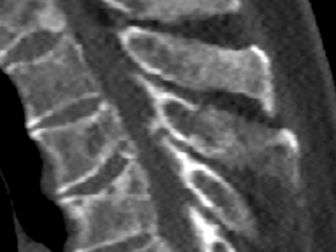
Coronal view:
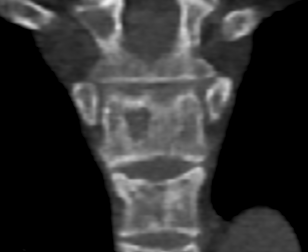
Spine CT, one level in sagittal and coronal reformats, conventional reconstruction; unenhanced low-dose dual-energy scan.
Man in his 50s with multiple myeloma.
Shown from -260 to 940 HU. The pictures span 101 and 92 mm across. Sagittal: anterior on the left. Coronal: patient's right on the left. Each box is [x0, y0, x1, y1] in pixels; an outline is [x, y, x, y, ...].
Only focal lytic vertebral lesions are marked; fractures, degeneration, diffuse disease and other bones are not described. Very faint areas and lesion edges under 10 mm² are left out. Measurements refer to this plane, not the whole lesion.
Region: thoracic spine.
The pictures are centered on T4. Also in view: T2, T3, T5 and T6.
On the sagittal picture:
- Lytic lesion, partly visible, outline [30, 0, 35, 0, 41, 9, 33, 10, 32, 18, 26, 23, 15, 25, 15, 20, 26, 11].
- Lytic lesion, 6 mm, at [59, 139, 68, 156].
- Lytic lesion, 11 mm, outline [102, 123, 107, 124, 104, 142, 96, 153, 89, 154, 85, 145, 85, 131, 93, 125]; mean about 110 HU.
- Lytic lesion, 14 mm, outline [99, 203, 109, 204, 126, 217, 122, 224, 112, 228, 110, 234, 103, 239, 90, 241, 93, 220, 89, 216]; mean about 160 HU.
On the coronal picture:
- Lytic lesion, 8 mm, outline [98, 9, 107, 13, 114, 24, 104, 36, 98, 35, 88, 21, 90, 14]; mean about 70 HU.
- Lytic lesion, 10 mm, outline [141, 108, 146, 109, 150, 117, 147, 121, 147, 135, 136, 140, 129, 136, 125, 113]; mean about 90 HU.
- Lytic lesion, 6 mm, at [181, 119, 196, 138].
- Lytic lesion, 14 mm, outline [144, 185, 158, 185, 163, 188, 163, 199, 158, 203, 163, 213, 159, 218, 147, 214, 144, 217, 146, 222, 135, 226, 132, 218, 135, 215, 136, 204, 132, 199, 141, 195, 137, 191]; mean about 180 HU.
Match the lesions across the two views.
The lesion at [59, 139, 68, 156] (sagittal) is the one at [181, 119, 196, 138] (coronal): 3 mm front to back, 5 mm side to side, 6 mm tall.
Sagittal [85, 123, 107, 154] matches coronal [125, 108, 150, 140]; AP 7 mm, transverse 8 mm, craniocaudal 10 mm.
The lesion at [89, 203, 126, 241] (sagittal) is the one at [132, 185, 163, 226] (coronal): 11 mm front to back, 9 mm side to side, 12 mm tall.